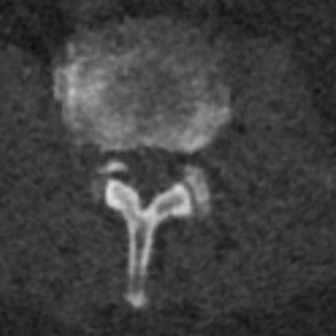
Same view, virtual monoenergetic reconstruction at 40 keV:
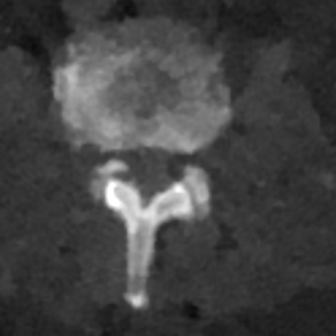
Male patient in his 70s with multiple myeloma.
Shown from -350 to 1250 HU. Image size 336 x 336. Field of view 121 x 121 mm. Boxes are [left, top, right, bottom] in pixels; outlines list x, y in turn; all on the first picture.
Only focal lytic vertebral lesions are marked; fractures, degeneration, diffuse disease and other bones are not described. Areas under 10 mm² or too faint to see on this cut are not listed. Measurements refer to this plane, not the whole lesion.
Top picture: axial CT slice, enlarged on the vertebra, conventional reconstruction; unenhanced low-dose dual-energy scan.
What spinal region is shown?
Region: lumbar spine.
Vertebra: [54, 47, 229, 308].
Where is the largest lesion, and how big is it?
No focal lytic lesion is marked on this image.